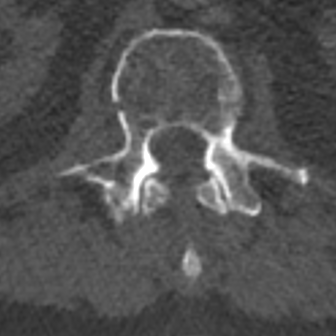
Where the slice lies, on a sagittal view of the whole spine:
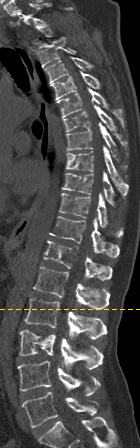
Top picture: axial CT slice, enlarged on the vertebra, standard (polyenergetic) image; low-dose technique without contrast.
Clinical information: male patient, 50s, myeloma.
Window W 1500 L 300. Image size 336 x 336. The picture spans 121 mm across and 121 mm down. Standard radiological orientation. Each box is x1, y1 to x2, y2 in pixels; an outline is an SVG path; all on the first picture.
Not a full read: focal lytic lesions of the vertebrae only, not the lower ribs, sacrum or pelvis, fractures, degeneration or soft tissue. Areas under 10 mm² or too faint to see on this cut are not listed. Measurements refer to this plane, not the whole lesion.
The slice cuts parts of L1 and L2.
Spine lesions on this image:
- Lytic lesion, 4 by 3 mm, at x1=115 y1=165 x2=125 y2=174.
- Lytic lesion, 23 by 16 mm, at x1=120 y1=51 x2=165 y2=112.